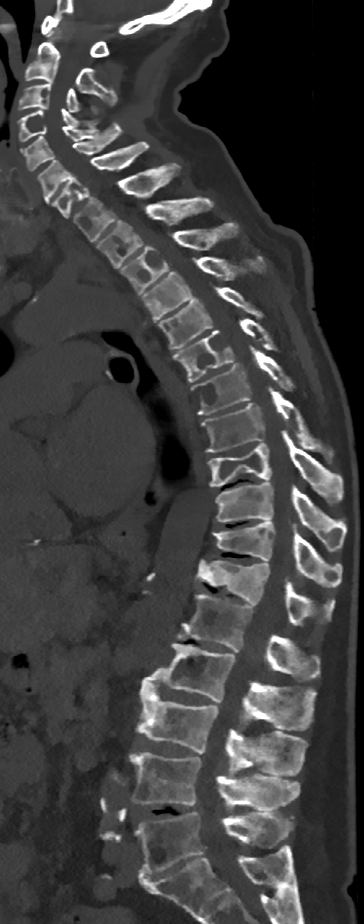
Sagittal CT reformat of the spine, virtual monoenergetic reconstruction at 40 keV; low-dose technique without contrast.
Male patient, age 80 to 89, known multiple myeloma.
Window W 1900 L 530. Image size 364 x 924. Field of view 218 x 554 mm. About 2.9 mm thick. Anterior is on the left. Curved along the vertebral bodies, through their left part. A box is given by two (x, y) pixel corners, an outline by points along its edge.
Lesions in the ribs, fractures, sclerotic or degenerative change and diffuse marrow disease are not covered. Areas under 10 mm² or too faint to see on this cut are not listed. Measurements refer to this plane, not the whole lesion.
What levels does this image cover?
Levels shown: C1 to L5.
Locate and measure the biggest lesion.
26 x 12 mm focal osteolytic lesion, outline (253, 454) (256, 454) (260, 460) (260, 471) (244, 463) (239, 463) (224, 478) (220, 477) (220, 466) (223, 461) (243, 461).
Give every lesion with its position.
6 x 4 mm focal osteolytic lesion, at (41, 89)-(47, 97).
12 x 10 mm focal osteolytic lesion, at (26, 116)-(43, 132).
10 x 7 mm focal osteolytic lesion, in 2 parts (size of the first), (70, 183)-(82, 199) and (59, 197)-(68, 208).
9 x 7 mm focal osteolytic lesion, at (79, 216)-(92, 229).
14 x 8 mm focal osteolytic lesion, at (113, 236)-(128, 255).
9 x 7 mm focal osteolytic lesion, at (137, 269)-(149, 282).
12 x 9 mm focal osteolytic lesion, at (145, 251)-(162, 267).
12 x 9 mm focal osteolytic lesion, at (197, 354)-(214, 368).
11 x 10 mm focal osteolytic lesion, at (209, 335)-(226, 352).
15 x 12 mm focal osteolytic lesion, at (195, 383)-(216, 404).
26 x 12 mm focal osteolytic lesion, outline (253, 454) (256, 454) (260, 460) (260, 471) (244, 463) (239, 463) (224, 478) (220, 477) (220, 466) (223, 461) (243, 461).
5 x 4 mm focal osteolytic lesion, at (255, 494)-(261, 500).
11 x 8 mm focal osteolytic lesion, at (202, 609)-(217, 625).
24 x 14 mm focal osteolytic lesion, at (171, 655)-(206, 680).
4 x 3 mm focal osteolytic lesion, at (297, 711)-(302, 715).
10 x 7 mm focal osteolytic lesion, at (138, 783)-(149, 799).
15 x 9 mm focal osteolytic lesion, at (148, 841)-(165, 863).